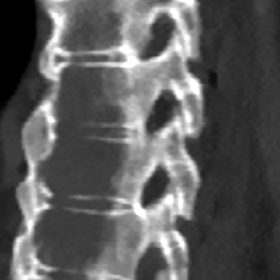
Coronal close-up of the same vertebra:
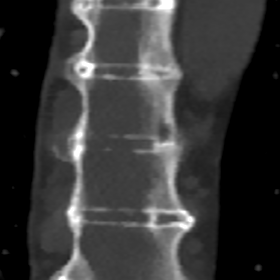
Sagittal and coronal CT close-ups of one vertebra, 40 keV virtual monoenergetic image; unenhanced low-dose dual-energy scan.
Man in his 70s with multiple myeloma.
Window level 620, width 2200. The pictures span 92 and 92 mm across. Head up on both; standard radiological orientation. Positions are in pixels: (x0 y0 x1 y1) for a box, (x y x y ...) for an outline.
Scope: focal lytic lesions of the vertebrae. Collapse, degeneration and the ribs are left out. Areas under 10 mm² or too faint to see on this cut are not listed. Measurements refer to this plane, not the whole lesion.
Thoracic spine.
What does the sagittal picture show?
Focal osteolytic lesion, 20 x 13 mm, at (63 9 119 48).
Focal osteolytic lesion, 24 x 20 mm, outline (70 67 101 69 101 91 107 104 118 108 117 120 111 123 89 120 77 128 58 128 60 79 64 70).
Focal osteolytic lesion, 29 x 20 mm, outline (62 135 80 135 121 146 120 165 110 177 110 185 116 190 113 195 59 194 46 184 40 175 40 163 54 150 55 141).
Focal osteolytic lesion, 26 x 20 mm, outline (51 209 104 218 95 261 82 268 61 268 37 257 40 246 34 242 34 229).
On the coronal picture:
Focal osteolytic lesion, 21 x 16 mm, at (94 9 143 64).
Focal osteolytic lesion, 23 x 20 mm, outline (98 80 129 80 135 85 151 109 139 132 92 140 94 132 88 125 88 91).
Focal osteolytic lesion, 26 x 20 mm, outline (92 147 132 151 149 157 158 176 150 176 150 186 143 191 141 207 115 209 89 204 82 161).
Focal osteolytic lesion, partly visible, outline (88 224 137 227 148 236 156 248 149 279 95 279 79 245 82 230).
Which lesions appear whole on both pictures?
Sagittal (63 9 119 48) matches coronal (94 9 143 64); AP 19 mm, transverse 16 mm, craniocaudal 18 mm.
The lesion at (58 67 119 128) (sagittal) is the one at (88 80 151 140) (coronal): 20 mm front to back, 21 mm side to side, 20 mm tall.
Sagittal (40 135 122 195) matches coronal (82 147 158 209); AP 27 mm, transverse 25 mm, craniocaudal 21 mm.